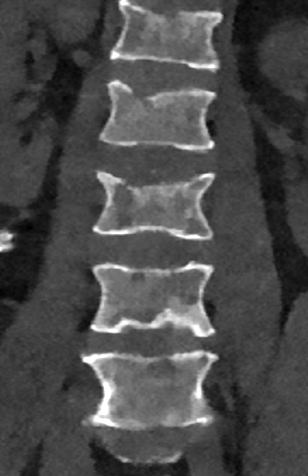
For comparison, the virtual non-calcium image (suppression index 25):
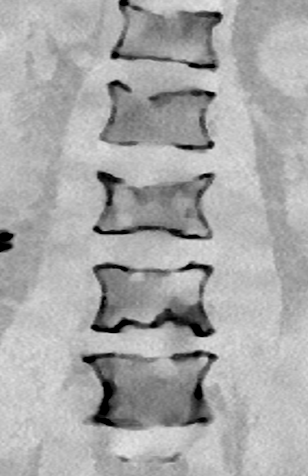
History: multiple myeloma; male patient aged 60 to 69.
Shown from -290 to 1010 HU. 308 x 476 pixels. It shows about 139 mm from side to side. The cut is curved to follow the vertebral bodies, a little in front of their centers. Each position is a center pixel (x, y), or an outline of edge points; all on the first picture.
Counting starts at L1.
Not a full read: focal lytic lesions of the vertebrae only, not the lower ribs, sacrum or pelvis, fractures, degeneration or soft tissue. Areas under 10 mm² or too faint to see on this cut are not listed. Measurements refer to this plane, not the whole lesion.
Top picture: coronal CT reformat of the spine, virtual monoenergetic reconstruction at 40 keV; low-dose technique without contrast.
Levels shown: L1 to L5.
Spine lesions on this image:
Osteolytic lesion, 13 x 8 mm, at center (133, 35). Osteolytic lesion, 10 x 8 mm, at center (123, 219). Osteolytic lesion, 6 x 4 mm, at center (138, 277). 20 x 11 mm osteolytic lesion, at center (182, 282). Osteolytic lesion, 13 x 6 mm, at center (161, 365).
Summary: five osteolytic lesions. The largest measures 20 x 11 mm.